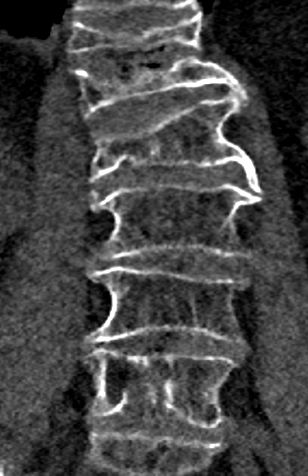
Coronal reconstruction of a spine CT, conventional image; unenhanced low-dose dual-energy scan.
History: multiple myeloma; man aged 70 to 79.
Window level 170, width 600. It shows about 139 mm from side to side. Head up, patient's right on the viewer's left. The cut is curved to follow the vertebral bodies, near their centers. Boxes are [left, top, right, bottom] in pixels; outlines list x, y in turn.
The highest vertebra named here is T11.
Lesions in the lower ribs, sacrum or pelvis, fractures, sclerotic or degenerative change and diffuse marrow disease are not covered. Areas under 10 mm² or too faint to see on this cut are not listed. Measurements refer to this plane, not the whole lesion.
Levels shown: T11 to L5.
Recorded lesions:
7 x 5 mm focal osteolytic lesion, at [86, 86, 98, 100]. 10 x 6 mm focal osteolytic lesion, at [182, 66, 200, 78]. Focal osteolytic lesion, 14 x 5 mm, at [108, 142, 139, 154]. Focal osteolytic lesion, 18 x 13 mm, at [180, 117, 209, 156]. 49 x 23 mm focal osteolytic lesion, outline [217, 193, 225, 193, 228, 202, 228, 213, 215, 217, 221, 221, 223, 232, 217, 234, 226, 237, 224, 242, 129, 242, 127, 235, 144, 233, 139, 228, 127, 227, 126, 218, 148, 207, 148, 202, 161, 199, 163, 195]. Focal osteolytic lesion, 28 x 16 mm, outline [124, 275, 128, 279, 150, 279, 153, 282, 152, 288, 154, 293, 142, 297, 137, 309, 137, 320, 133, 328, 126, 327, 125, 323, 120, 320, 118, 328, 115, 329, 114, 320, 121, 306, 121, 299, 130, 287, 126, 279, 121, 279]. Focal osteolytic lesion, 20 x 15 mm, in 2 parts (size of the first), [106, 359, 139, 403] and [155, 360, 169, 370]. 12 x 9 mm focal osteolytic lesion, at [186, 364, 207, 388]. Focal osteolytic lesion, 7 x 5 mm, at [203, 406, 215, 421].
In all, nine focal osteolytic lesions on this image. Largest: 49 x 23 mm.